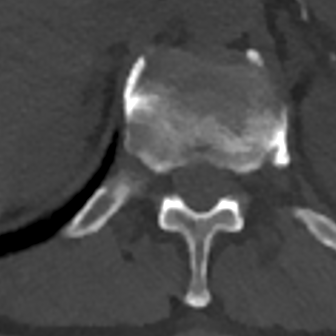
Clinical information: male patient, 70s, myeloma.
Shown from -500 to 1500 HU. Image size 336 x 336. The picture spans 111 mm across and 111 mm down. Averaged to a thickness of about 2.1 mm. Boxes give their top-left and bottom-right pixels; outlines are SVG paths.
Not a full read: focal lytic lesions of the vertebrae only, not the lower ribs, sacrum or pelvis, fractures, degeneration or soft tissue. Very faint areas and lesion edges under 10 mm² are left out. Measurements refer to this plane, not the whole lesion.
Spine CT, axial close-up, virtual monoenergetic reconstruction at 40 keV; low-dose, no contrast.
Thoracic spine.
This is T12.
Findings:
No lytic lesion is recorded on this cut.